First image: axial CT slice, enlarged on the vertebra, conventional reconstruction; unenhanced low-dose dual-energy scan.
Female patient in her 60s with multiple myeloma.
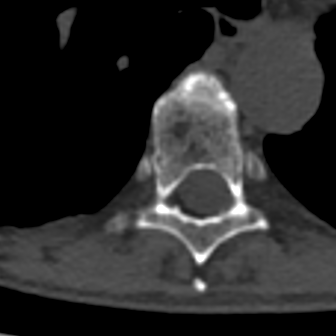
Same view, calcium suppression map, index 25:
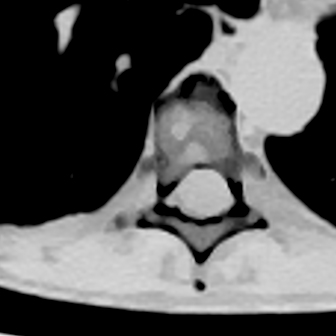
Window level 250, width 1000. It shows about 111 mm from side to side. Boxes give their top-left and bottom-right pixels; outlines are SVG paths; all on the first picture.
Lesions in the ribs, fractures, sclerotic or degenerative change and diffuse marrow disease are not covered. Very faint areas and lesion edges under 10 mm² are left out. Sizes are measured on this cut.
The slice lies in the thoracic spine.
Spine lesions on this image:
- Focal osteolytic lesion, 6 by 5 mm, at x1=172 y1=122 x2=188 y2=139.
- Focal osteolytic lesion, 8 by 6 mm, at x1=184 y1=143 x2=206 y2=162.